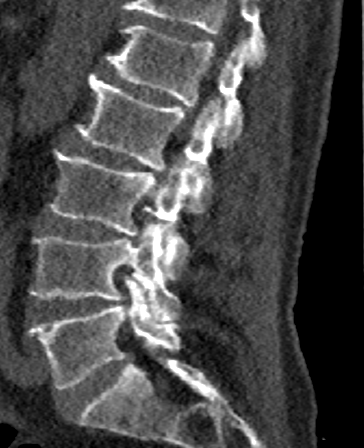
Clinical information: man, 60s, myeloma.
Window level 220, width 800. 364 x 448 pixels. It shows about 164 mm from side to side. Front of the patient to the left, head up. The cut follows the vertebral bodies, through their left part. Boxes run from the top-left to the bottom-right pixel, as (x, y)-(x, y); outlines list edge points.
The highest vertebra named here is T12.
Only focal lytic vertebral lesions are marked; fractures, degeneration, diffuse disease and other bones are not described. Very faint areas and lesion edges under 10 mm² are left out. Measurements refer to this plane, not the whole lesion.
Spine CT, sagittal reformat, conventional image; non-contrast, dual-layer spectral CT.
The image shows T12 to L5.
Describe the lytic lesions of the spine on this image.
- Partly shown lytic lesion, at (154, 0)-(176, 5).
- 11 mm lytic lesion, at (129, 114)-(150, 132); mean about 80 HU.